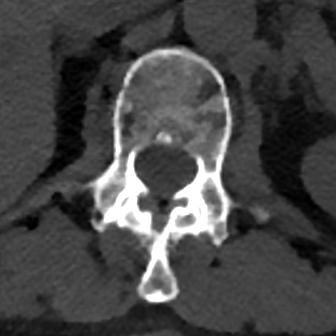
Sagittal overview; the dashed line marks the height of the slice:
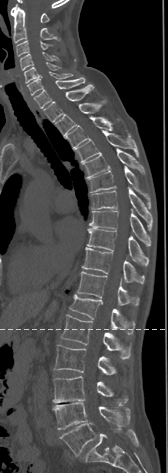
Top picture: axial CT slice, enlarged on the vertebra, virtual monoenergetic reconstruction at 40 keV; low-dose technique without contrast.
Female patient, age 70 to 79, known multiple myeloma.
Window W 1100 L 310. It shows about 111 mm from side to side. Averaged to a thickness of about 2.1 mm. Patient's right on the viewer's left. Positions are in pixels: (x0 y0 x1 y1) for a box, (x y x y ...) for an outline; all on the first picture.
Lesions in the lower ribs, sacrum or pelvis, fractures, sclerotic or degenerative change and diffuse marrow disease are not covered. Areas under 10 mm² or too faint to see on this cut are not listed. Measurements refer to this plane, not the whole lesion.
The slice cuts parts of T12 and L1.
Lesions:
9 by 4 mm osteolytic lesion, at (122 112 135 136). Osteolytic lesion, 9 by 6 mm, at (197 77 220 101). 6 by 5 mm osteolytic lesion, at (209 112 225 129).
Total: three osteolytic lesions.